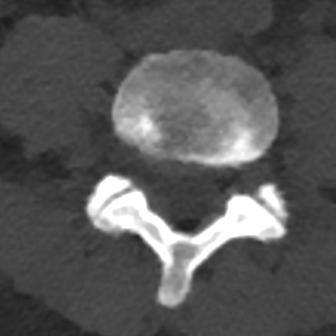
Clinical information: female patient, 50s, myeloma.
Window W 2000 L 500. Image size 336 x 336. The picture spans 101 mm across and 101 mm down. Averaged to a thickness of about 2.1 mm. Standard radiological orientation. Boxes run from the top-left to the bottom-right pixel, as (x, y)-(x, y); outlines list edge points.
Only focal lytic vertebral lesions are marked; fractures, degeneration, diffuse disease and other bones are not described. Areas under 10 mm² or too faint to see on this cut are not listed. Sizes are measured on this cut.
Axial CT of the spine, zoomed in, virtual monoenergetic reconstruction at 40 keV; unenhanced low-dose dual-energy scan.
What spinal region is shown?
Region: lumbar spine.
The vertebra's cross-section is at (97, 50)-(283, 306).
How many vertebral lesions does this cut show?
No lytic lesion is recorded on this cut.